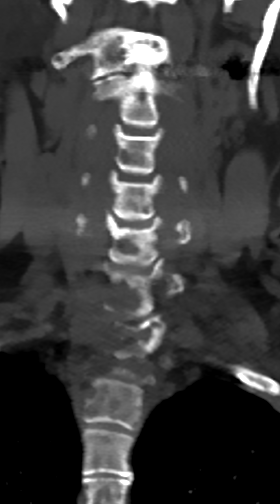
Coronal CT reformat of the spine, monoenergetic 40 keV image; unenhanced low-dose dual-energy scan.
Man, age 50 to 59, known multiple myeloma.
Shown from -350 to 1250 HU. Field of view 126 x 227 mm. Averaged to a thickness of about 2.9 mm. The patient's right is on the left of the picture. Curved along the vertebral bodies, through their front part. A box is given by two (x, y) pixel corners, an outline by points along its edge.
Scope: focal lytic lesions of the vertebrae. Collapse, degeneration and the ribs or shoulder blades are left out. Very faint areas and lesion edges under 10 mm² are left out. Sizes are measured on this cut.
Levels shown: C1 to T4.
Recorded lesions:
6 x 4 mm lytic lesion, at (136, 91)-(148, 99). Lytic lesion, 6 x 4 mm, at (121, 151)-(132, 162). 9 x 5 mm lytic lesion, at (121, 240)-(137, 252). Lytic lesion, 66 x 44 mm, in 2 parts (size of the first), outline (122, 280) (141, 298) (139, 306) (130, 315) (148, 317) (134, 327) (126, 325) (124, 328) (130, 331) (149, 328) (150, 334) (147, 340) (132, 342) (113, 354) (119, 360) (135, 356) (140, 362) (152, 362) (155, 369) (136, 383) (128, 383) (120, 379) (128, 375) (135, 380) (135, 373) (110, 365) (110, 371) (94, 378) (91, 384) (94, 396) (84, 401) (89, 411) (98, 413) (89, 415) (84, 411) (78, 418) (71, 410) (71, 388) (58, 375) (58, 367) (67, 358) (59, 337) (67, 324) (77, 317) (78, 311) (88, 306) (91, 295) (108, 290) and outline (142, 383) (146, 385) (146, 389) (152, 389) (154, 391) (156, 404) (148, 414) (148, 417) (144, 420) (142, 426) (134, 427) (132, 425) (140, 419) (143, 412) (141, 405) (144, 390) (139, 386). Partly shown lytic lesion, at (95, 487)-(111, 503).
Summary: five lytic lesions.